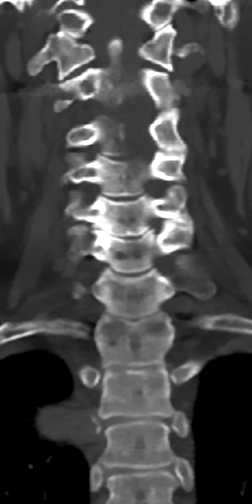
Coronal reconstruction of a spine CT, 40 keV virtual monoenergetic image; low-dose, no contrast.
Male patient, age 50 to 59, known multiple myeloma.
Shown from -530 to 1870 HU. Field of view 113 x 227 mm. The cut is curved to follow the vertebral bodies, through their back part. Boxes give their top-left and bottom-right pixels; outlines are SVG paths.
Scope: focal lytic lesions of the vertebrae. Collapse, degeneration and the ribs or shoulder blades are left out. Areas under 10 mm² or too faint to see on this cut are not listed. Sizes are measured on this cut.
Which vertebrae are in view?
The image shows C1 to T4.
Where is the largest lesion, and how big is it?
Focal lytic lesion, 12 x 10 mm, seen as 2 separate areas, of which the first was measured, x1=103 y1=322 x2=125 y2=345 and x1=148 y1=323 x2=163 y2=331.
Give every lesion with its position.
Focal lytic lesion, 6 x 5 mm, at x1=81 y1=80 x2=93 y2=92.
Focal lytic lesion, 12 x 10 mm, seen as 2 separate areas, of which the first was measured, x1=103 y1=322 x2=125 y2=345 and x1=148 y1=323 x2=163 y2=331.